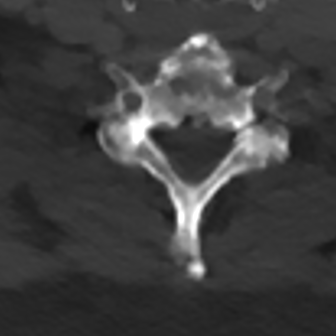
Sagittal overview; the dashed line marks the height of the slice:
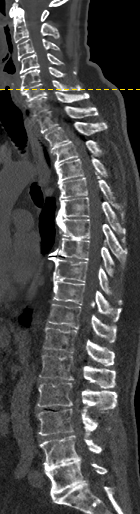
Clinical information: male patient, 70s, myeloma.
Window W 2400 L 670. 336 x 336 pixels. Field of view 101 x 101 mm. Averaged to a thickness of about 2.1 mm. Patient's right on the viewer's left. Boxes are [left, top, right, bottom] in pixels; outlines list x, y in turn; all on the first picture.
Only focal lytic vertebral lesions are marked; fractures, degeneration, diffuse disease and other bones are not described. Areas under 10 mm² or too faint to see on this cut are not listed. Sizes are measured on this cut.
First image: transverse CT image centered on the spine, monoenergetic 40 keV image; non-contrast, dual-layer spectral CT.
The slice cuts parts of C6 and C7.
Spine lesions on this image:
[{"label": "focal lytic lesion", "size": "8 x 5 mm", "location": "[168, 76, 193, 95]"},
{"label": "focal lytic lesion", "size": "9 x 4 mm", "location": "[210, 83, 238, 98]"}]